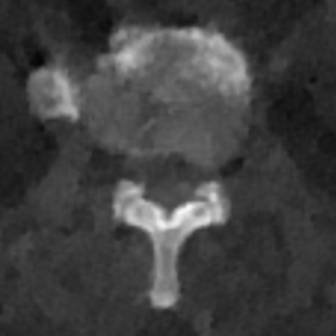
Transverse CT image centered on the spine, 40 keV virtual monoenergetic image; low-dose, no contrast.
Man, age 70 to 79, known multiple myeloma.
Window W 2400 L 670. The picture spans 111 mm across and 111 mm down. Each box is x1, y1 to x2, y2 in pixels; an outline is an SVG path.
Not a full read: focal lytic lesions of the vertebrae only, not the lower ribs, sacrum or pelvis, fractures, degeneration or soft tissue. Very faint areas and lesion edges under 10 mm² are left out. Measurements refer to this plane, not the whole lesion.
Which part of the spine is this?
Region: lumbar spine.
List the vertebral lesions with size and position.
No lytic lesion was outlined on this cut.